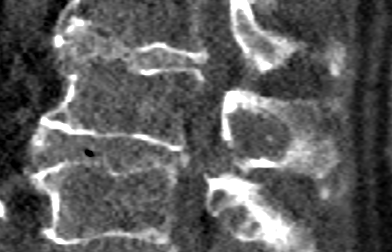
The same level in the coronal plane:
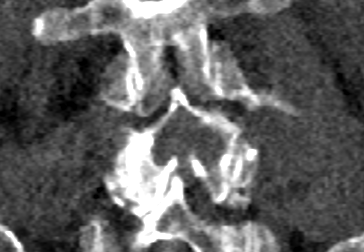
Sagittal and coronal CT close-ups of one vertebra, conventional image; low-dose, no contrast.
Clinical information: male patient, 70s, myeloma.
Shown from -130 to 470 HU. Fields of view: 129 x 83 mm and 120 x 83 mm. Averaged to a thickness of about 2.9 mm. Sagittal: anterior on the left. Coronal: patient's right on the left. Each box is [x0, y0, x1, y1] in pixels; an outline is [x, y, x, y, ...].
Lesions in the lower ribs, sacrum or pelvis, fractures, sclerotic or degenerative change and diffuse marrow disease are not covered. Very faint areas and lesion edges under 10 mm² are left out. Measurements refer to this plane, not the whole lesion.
Region: lumbar spine.
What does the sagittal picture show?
- Focal lytic lesion, 20 by 13 mm, at [231, 111, 284, 156]; attenuation near 50 HU.
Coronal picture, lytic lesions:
Focal lytic lesion, 23 by 18 mm, outline [180, 108, 196, 117, 199, 127, 209, 128, 223, 139, 223, 148, 216, 160, 206, 164, 193, 149, 182, 150, 164, 161, 157, 159, 156, 137]; attenuation near 50 HU.
Focal lytic lesion, partly visible, at [197, 233, 212, 251].
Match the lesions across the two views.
Sagittal [231, 111, 284, 156] matches coronal [156, 108, 223, 164]; AP 18 mm, transverse 22 mm, craniocaudal 19 mm.